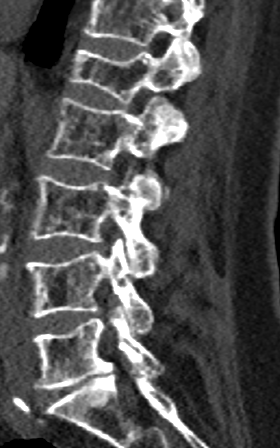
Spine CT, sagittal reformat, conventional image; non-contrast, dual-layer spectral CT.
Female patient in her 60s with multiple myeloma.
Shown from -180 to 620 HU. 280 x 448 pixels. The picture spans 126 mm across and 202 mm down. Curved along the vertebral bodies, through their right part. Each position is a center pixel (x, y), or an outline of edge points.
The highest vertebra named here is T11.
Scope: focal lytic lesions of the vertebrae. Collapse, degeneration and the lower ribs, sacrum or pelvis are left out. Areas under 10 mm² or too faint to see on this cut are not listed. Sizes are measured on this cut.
Vertebrae in view: T11 to L5.
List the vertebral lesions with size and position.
Osteolytic lesion, partly visible, outline (117, 0) (136, 0) (132, 10) (133, 22) (141, 28) (146, 27) (143, 35) (139, 33) (137, 37) (133, 37) (130, 30) (124, 24) (113, 25) (113, 9) (117, 4); about 20 HU inside. Osteolytic lesion, 21 mm, seen as 2 separate areas, of which the first was measured, center (124, 76) and center (88, 68); about -20 HU inside. 21 mm osteolytic lesion, seen as 2 separate areas, of which the first was measured, outline (112, 120) (116, 124) (116, 134) (118, 136) (109, 148) (104, 149) (94, 157) (90, 157) (87, 153) (82, 154) (83, 149) (89, 149) (92, 146) (96, 148) (101, 144) (98, 138) (101, 131) (100, 126) (111, 124) and center (77, 127); about -10 HU inside. 30 mm osteolytic lesion, seen as 2 separate areas, of which the first was measured, outline (57, 189) (63, 191) (62, 195) (55, 201) (59, 210) (63, 208) (63, 203) (66, 199) (82, 191) (99, 193) (105, 201) (105, 206) (100, 213) (94, 213) (93, 199) (90, 197) (88, 199) (88, 210) (70, 208) (68, 210) (69, 218) (64, 220) (59, 214) (53, 214) (49, 216) (49, 224) (45, 225) (43, 223) (43, 212) (48, 204) (48, 196) and center (85, 226); about 0 HU inside. Osteolytic lesion, 18 mm, at center (59, 286); about -20 HU inside. 16 mm osteolytic lesion, at center (62, 351); about -10 HU inside.
In all, six osteolytic lesions on this image.